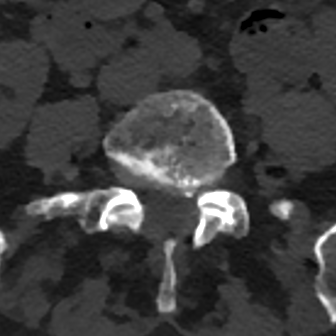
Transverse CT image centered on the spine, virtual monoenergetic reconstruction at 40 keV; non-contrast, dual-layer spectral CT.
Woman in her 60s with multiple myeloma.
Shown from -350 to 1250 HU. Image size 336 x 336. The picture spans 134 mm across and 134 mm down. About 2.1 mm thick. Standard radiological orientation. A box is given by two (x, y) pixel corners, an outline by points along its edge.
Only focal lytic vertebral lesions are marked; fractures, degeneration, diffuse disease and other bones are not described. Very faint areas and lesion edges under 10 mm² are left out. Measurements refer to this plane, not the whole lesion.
The slice lies in the lumbar spine.
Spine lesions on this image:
- Focal osteolytic lesion, 6 mm, at (183, 119)-(194, 133).